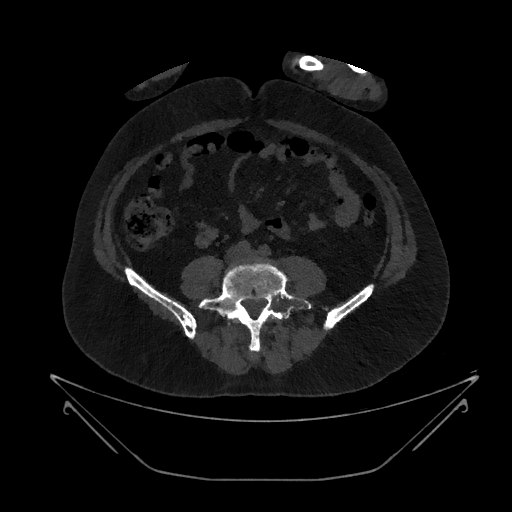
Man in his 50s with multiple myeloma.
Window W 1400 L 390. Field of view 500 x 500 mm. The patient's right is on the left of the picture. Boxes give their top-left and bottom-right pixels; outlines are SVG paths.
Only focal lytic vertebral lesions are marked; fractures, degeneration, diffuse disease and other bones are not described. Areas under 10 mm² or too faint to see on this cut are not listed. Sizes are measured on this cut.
Transverse CT image of the body, 40 keV virtual monoenergetic image; non-contrast, dual-layer spectral CT.
Region: lumbar spine.
Spine lesions on this image:
[{"label": "focal lytic lesion", "size": "7 x 5 mm", "location": "x1=251 y1=289 x2=255 y2=295"},
{"label": "focal lytic lesion", "size": "20 x 17 mm", "location": "x1=271 y1=295 x2=289 y2=312"}]